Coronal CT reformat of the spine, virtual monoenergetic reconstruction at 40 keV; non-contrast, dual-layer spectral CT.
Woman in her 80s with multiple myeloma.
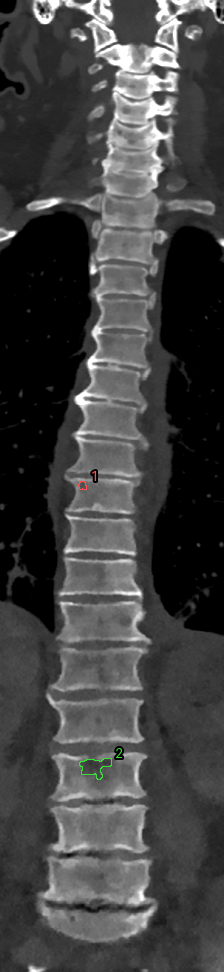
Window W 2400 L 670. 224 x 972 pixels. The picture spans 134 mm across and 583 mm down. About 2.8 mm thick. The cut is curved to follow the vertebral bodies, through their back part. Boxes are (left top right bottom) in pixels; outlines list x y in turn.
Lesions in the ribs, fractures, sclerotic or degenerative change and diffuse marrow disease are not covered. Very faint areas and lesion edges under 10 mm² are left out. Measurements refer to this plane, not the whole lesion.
The image shows C1 to L5.
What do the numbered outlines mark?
1. Osteolytic lesion, 5 x 4 mm, at (79 482 85 488).
2. 19 x 12 mm osteolytic lesion, outline (104 759 110 759 110 764 102 765 99 768 99 772 101 775 99 778 97 777 97 774 95 772 82 773 83 766 80 764 81 762 87 760 101 762).